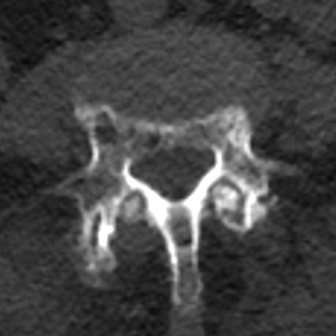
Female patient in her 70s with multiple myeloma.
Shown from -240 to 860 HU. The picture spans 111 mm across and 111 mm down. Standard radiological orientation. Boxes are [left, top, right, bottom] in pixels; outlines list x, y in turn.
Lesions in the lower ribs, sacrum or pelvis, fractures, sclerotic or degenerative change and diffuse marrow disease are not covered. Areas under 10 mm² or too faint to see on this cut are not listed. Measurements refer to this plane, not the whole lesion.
Spine CT, axial close-up, conventional image; low-dose technique without contrast.
The slice lies in the lumbar spine.
Levels in the slice: L3 and L4.
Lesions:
- 8 mm osteolytic lesion, at [95, 126, 115, 143].